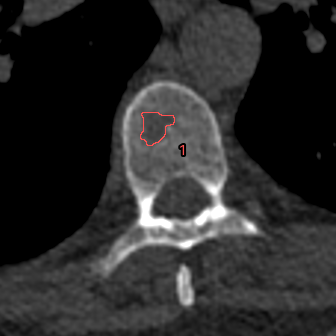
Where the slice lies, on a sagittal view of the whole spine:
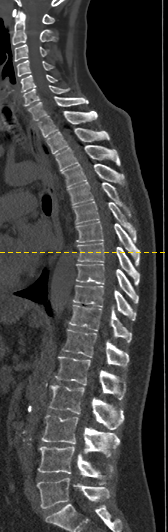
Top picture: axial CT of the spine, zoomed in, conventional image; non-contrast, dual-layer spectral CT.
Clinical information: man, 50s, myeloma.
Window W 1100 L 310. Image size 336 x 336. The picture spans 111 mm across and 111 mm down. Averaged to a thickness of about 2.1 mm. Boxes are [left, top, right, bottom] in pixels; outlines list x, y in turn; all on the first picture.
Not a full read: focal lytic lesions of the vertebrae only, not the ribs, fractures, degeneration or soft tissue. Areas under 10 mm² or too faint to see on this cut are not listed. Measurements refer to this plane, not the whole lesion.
Levels in the slice: T7 and T8.
T8 lies at [92, 80, 258, 274].
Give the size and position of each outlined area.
1. 12 mm focal lytic lesion, at [141, 113, 173, 144].